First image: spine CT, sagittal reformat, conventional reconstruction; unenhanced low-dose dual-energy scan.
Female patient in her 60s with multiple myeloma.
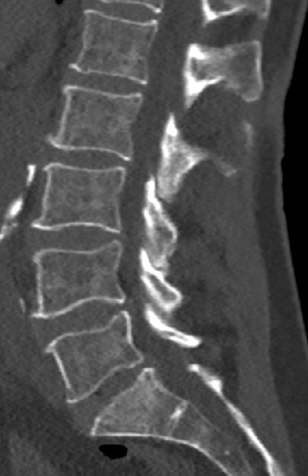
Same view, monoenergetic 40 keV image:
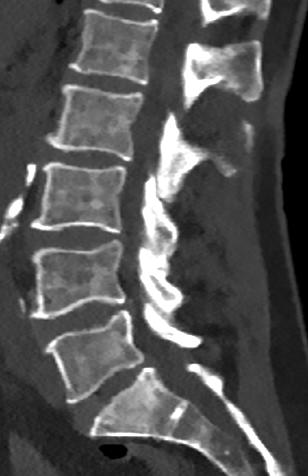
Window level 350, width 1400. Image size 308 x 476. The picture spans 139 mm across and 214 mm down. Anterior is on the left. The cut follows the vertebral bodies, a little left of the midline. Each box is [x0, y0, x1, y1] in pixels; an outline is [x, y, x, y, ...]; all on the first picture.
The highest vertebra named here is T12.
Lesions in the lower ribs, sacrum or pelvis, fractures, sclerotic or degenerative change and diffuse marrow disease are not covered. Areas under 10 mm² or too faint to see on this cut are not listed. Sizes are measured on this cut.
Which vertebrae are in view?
The image shows T12 to L5.
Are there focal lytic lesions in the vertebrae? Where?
- Focal lytic lesion, 8 x 5 mm, at [77, 272, 93, 283].